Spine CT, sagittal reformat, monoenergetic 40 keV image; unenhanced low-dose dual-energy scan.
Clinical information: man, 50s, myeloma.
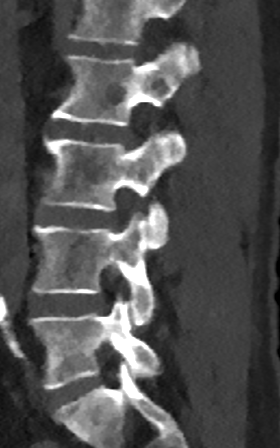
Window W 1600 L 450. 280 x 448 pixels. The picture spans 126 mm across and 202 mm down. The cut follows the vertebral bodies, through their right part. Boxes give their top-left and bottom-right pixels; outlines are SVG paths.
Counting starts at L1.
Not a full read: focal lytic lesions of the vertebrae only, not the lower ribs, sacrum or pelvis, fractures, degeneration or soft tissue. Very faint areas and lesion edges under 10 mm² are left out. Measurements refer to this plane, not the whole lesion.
Vertebrae in view: L1 to L5.
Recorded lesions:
14 mm lytic lesion, outline M114 82H119L124 90L122 99L115 105L108 104L107 108L104 109L100 103L105 98L107 86Z.
22 mm lytic lesion, outline M77 149H80L85 155L91 154L93 150L97 151L98 156L94 162L103 165V169L96 177V183H91L80 171H77L74 177L75 187L73 190H68L65 186L72 175L73 164L75 162L73 153Z.
23 mm lytic lesion, outline M79 236L88 237L86 241L88 246L80 244L76 248L78 251L76 263L80 270L73 274L74 279L72 283L69 284L64 274L67 267L66 257L69 253L70 244Z.